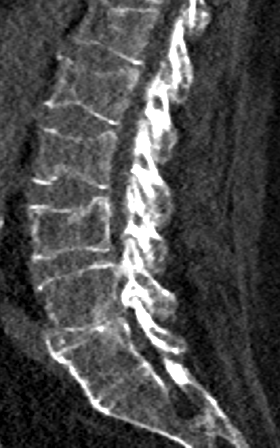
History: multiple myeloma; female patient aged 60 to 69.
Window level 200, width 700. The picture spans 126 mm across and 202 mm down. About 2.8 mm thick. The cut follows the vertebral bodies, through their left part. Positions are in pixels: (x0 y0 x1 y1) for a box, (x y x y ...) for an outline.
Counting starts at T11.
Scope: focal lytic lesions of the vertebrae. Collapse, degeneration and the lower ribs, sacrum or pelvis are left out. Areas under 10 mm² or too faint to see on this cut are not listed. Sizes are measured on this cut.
Sagittal CT reformat of the spine, conventional image; unenhanced low-dose dual-energy scan.
Vertebrae in view: T11 to L5.
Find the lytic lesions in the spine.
[{"label": "focal lytic lesion", "size": "16 by 11 mm", "location": "outline (43 213 66 214 63 220 56 222 58 227 54 238 47 241 38 236 40 231 40 216)", "density": "mean about 30 HU"},
{"label": "focal lytic lesion", "size": "14 by 9 mm", "location": "outline (91 214 95 215 96 223 102 230 100 240 95 244 87 243 84 239 84 234 81 231 82 228 86 226 84 220)", "density": "mean about 40 HU"},
{"label": "focal lytic lesion", "size": "21 by 18 mm", "location": "outline (85 273 89 273 89 282 96 297 89 312 85 312 86 309 80 305 79 297 84 295 83 290 80 290 75 294 72 301 68 300 57 306 57 299 65 293 64 290 57 290 57 282 62 281 71 286 74 281)", "density": "mean about 50 HU"},
{"label": "focal lytic lesion", "size": "9 by 6 mm", "location": "(117 352 136 366)", "density": "mean about 20 HU"}]